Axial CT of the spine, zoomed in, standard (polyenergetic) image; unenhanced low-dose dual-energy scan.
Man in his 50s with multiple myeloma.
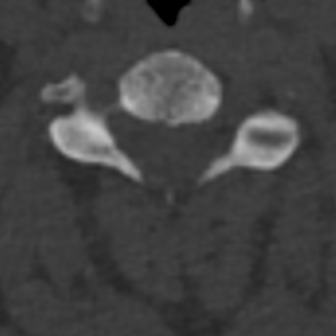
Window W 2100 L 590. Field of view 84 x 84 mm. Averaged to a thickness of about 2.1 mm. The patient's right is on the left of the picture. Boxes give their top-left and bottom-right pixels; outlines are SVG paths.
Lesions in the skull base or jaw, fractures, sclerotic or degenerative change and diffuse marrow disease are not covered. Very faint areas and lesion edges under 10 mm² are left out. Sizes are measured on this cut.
Region: cervical spine.
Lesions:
No focal lytic lesion is marked on this image.